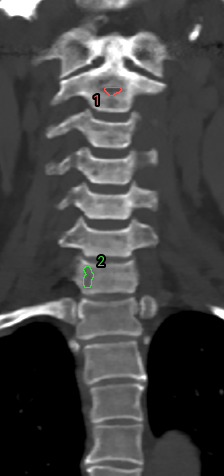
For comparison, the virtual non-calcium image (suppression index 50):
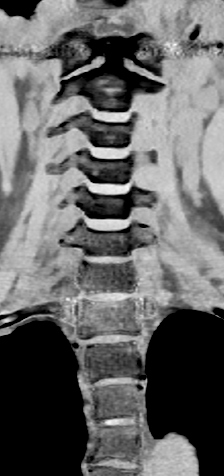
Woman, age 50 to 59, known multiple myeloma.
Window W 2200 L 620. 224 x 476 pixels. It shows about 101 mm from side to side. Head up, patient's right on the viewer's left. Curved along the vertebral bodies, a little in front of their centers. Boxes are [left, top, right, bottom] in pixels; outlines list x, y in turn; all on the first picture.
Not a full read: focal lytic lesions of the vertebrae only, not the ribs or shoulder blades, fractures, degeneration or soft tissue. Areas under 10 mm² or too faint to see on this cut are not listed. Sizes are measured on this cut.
First image: coronal CT reformat of the spine, monoenergetic 40 keV image; non-contrast, dual-layer spectral CT.
Levels shown: C1 to T5.
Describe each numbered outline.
1. 7 mm osteolytic lesion, at [105, 88, 120, 94].
2. 9 mm osteolytic lesion, at [84, 267, 92, 286].